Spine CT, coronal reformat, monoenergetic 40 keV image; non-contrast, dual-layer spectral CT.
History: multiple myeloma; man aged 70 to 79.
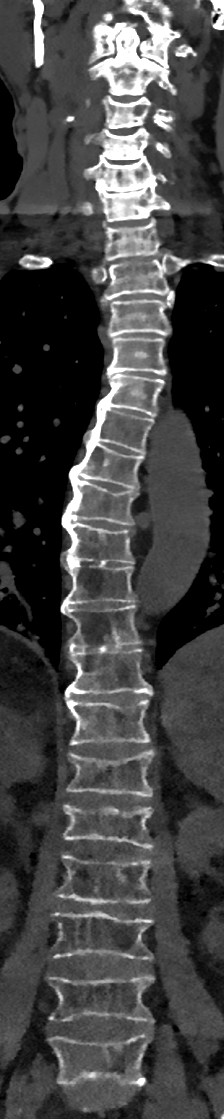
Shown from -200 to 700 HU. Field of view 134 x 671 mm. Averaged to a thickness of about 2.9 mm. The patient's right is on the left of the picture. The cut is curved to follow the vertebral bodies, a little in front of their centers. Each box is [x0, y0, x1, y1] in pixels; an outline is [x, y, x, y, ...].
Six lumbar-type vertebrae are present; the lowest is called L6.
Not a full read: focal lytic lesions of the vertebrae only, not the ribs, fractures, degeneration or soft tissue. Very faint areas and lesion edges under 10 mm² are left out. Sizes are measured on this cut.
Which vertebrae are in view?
The image shows C1 to L6.
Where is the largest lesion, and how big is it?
26 x 19 mm lytic lesion, in 2 parts (size of the first), outline [81, 612, 104, 612, 105, 618, 108, 619, 111, 629, 109, 634, 105, 633, 102, 636, 103, 640, 101, 642, 87, 643, 84, 640, 84, 635, 81, 632, 81, 621, 73, 614] and [77, 568, 106, 598].
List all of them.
- 6 x 5 mm lytic lesion, at [129, 68, 137, 76].
- 7 x 4 mm lytic lesion, at [107, 104, 116, 112].
- 9 x 6 mm lytic lesion, at [133, 105, 145, 115].
- 5 x 3 mm lytic lesion, at [101, 164, 105, 172].
- 7 x 4 mm lytic lesion, at [135, 169, 145, 176].
- 5 x 4 mm lytic lesion, at [139, 200, 147, 206].
- 6 x 4 mm lytic lesion, at [110, 245, 116, 254].
- 6 x 5 mm lytic lesion, at [112, 233, 119, 241].
- 7 x 4 mm lytic lesion, at [143, 228, 151, 237].
- 5 x 4 mm lytic lesion, at [156, 281, 163, 287].
- 10 x 6 mm lytic lesion, at [148, 342, 158, 355].
- 10 x 8 mm lytic lesion, at [144, 383, 158, 398].
- 12 x 8 mm lytic lesion, at [89, 447, 103, 465].
- 8 x 5 mm lytic lesion, at [98, 499, 109, 507].
- 14 x 8 mm lytic lesion, in 2 parts (size of the first), [80, 543, 102, 557] and [89, 536, 97, 542].
- 26 x 19 mm lytic lesion, in 2 parts (size of the first), outline [81, 612, 104, 612, 105, 618, 108, 619, 111, 629, 109, 634, 105, 633, 102, 636, 103, 640, 101, 642, 87, 643, 84, 640, 84, 635, 81, 632, 81, 621, 73, 614] and [77, 568, 106, 598].
- 14 x 8 mm lytic lesion, at [114, 611, 130, 629].
- 12 x 7 mm lytic lesion, in 2 parts (size of the first), [83, 655, 96, 671] and [102, 657, 109, 663].
- 13 x 10 mm lytic lesion, at [116, 667, 132, 686].
- 10 x 7 mm lytic lesion, at [114, 711, 126, 725].
- 19 x 8 mm lytic lesion, at [78, 773, 109, 787].
- 11 x 9 mm lytic lesion, at [125, 867, 141, 881].
- 24 x 15 mm lytic lesion, in 4 parts (size of the first), outline [104, 919, 110, 920, 115, 925, 125, 925, 127, 927, 133, 927, 135, 932, 135, 936, 133, 939, 134, 942, 128, 949, 122, 950, 119, 946, 117, 946, 115, 940, 112, 937, 110, 931, 111, 929, 108, 928, 104, 922, 102, 922], outline [64, 918, 68, 918, 74, 922, 75, 930, 73, 932, 73, 942, 75, 948, 73, 948, 71, 946, 71, 943, 69, 942, 67, 944, 65, 952, 56, 953, 55, 951, 60, 942, 68, 940, 68, 937, 63, 933, 62, 930], [91, 918, 101, 948] and [80, 919, 85, 932].
- 15 x 9 mm lytic lesion, in 3 parts (size of the first), [65, 984, 80, 1006], [96, 986, 106, 996] and [85, 988, 91, 1004].
- 10 x 6 mm lytic lesion, at [109, 983, 119, 999].
- 12 x 4 mm lytic lesion, at [106, 1067, 124, 1073].